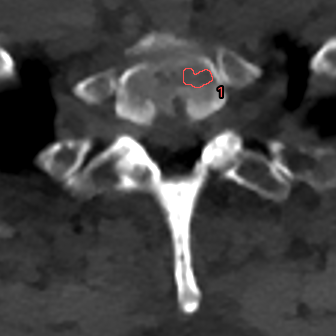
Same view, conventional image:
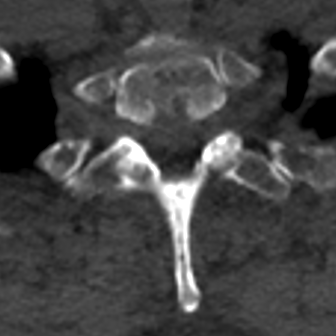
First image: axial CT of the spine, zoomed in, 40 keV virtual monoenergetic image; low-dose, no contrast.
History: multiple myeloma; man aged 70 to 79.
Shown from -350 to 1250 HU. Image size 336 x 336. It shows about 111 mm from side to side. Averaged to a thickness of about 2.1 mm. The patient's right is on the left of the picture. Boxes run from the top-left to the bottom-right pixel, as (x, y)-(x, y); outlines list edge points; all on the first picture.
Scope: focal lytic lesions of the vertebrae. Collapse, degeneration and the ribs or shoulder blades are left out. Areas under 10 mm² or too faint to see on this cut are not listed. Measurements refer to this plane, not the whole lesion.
Cervical and thoracic spine.
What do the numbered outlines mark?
1. 9 by 6 mm focal lytic lesion, at (184, 69)-(211, 86).